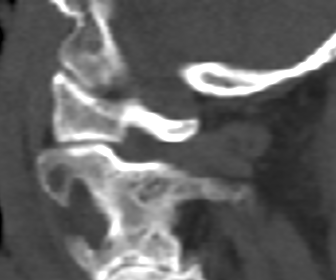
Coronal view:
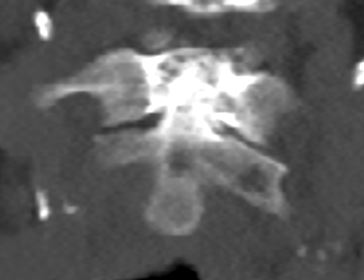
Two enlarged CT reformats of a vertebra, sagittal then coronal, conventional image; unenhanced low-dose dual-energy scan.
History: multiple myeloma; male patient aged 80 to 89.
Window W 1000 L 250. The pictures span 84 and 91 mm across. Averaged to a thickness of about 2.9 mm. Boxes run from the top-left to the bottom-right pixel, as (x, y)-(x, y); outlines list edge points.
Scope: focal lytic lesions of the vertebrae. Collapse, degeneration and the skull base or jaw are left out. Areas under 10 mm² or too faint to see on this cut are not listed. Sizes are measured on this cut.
Cervical spine.
Centered on C2. Neighbors in view: C1, C3 and C4.
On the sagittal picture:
- Lytic lesion, 6 x 5 mm, at (46, 166)-(67, 191).
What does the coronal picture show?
- Lytic lesion, 8 x 6 mm, at (236, 166)-(265, 191).
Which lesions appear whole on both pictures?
Sagittal (46, 166)-(67, 191) matches coronal (236, 166)-(265, 191).